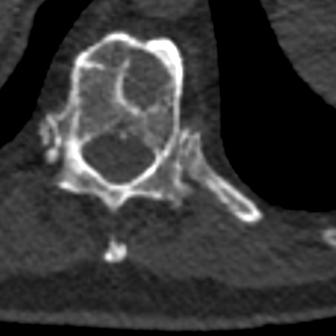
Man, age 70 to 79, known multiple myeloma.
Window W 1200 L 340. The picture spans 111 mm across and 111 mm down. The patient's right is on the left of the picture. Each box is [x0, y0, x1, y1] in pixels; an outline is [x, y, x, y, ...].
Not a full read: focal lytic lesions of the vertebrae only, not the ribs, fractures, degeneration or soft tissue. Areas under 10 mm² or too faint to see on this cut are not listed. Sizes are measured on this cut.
Transverse CT image centered on the spine, standard (polyenergetic) image; low-dose, no contrast.
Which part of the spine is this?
Thoracic spine.
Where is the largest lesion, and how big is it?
20 x 15 mm focal lytic lesion, outline [132, 49, 140, 49, 153, 55, 169, 77, 163, 92, 146, 106, 138, 104, 123, 91, 123, 81, 132, 65, 132, 57, 129, 53].